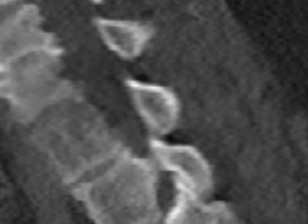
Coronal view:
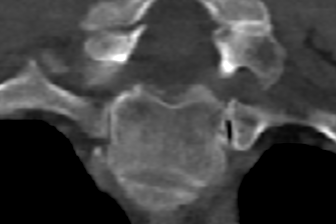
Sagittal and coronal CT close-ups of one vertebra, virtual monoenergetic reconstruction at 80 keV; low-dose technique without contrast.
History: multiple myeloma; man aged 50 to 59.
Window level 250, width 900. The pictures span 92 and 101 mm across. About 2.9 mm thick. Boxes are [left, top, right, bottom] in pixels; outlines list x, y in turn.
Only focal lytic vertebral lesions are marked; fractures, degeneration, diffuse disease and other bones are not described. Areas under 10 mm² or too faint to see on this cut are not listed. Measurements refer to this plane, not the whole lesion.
The pictures show the cervical and thoracic spine.
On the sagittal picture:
Focal lytic lesion, 12 by 8 mm, seen as 2 separate areas, of which the first was measured, outline [70, 105, 86, 105, 84, 113, 94, 115, 93, 121, 85, 122, 81, 126, 81, 137, 74, 141, 69, 133] and outline [50, 133, 60, 135, 62, 143, 68, 147, 68, 152, 77, 156, 76, 168, 73, 169, 56, 157, 49, 144].
Focal lytic lesion, partly visible, outline [122, 207, 129, 207, 142, 215, 126, 223, 114, 223, 114, 215].
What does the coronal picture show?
- Focal lytic lesion, 9 by 6 mm, outline [136, 100, 148, 103, 149, 112, 142, 119, 124, 119, 121, 115].
- Focal lytic lesion, 16 by 12 mm, outline [198, 102, 220, 112, 217, 124, 213, 130, 207, 126, 197, 127, 195, 131, 201, 142, 186, 144, 179, 137, 178, 127, 174, 135, 170, 134, 169, 114, 172, 110, 188, 108].